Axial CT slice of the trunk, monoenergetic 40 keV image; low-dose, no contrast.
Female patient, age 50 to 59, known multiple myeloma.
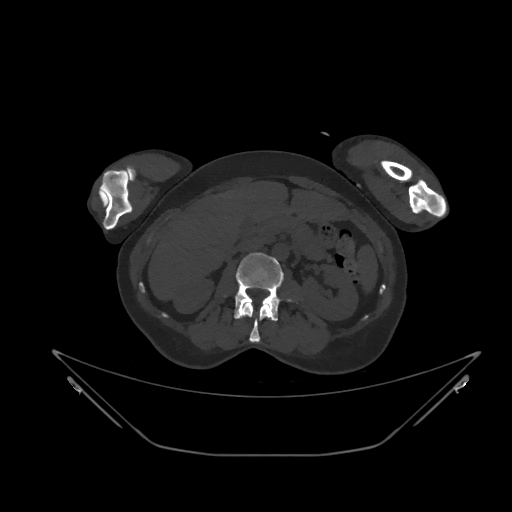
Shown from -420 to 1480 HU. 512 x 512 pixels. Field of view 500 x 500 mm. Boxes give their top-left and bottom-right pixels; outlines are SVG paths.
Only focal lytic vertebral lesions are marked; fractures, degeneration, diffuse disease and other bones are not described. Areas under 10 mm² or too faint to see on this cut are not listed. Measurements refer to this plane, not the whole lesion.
Lumbar spine.
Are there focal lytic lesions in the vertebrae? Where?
No lytic lesion was outlined on this cut.